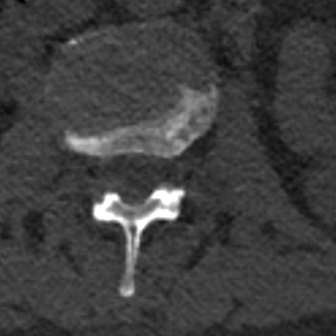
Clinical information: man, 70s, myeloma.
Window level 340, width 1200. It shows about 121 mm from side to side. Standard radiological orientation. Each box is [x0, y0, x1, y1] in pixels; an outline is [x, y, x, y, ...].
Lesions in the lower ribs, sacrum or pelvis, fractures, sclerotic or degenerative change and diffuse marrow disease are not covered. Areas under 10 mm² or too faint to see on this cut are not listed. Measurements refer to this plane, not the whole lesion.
Axial CT of the spine, zoomed in, conventional image; low-dose technique without contrast.
Region: lumbar spine.
Lesions:
No focal lytic lesion is marked on this image.